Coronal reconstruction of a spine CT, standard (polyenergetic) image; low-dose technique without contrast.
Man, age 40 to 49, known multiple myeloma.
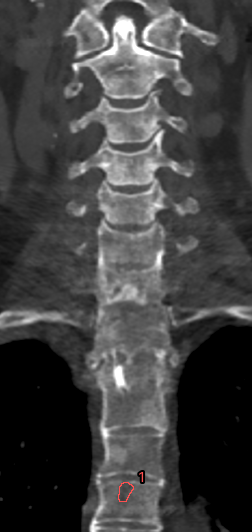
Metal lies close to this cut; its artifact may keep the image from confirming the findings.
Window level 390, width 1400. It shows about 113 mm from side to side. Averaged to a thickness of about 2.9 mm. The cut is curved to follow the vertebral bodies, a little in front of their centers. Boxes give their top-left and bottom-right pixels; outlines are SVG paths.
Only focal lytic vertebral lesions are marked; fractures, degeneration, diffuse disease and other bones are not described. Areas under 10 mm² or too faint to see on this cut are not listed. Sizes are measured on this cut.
Vertebrae in view: C1 to T6.
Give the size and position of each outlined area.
1. Focal osteolytic lesion, 0.8 x 0.5 cm, at x1=119 y1=483 x2=132 y2=500.